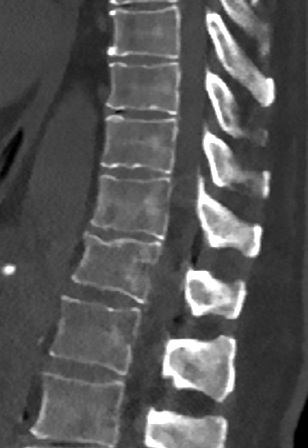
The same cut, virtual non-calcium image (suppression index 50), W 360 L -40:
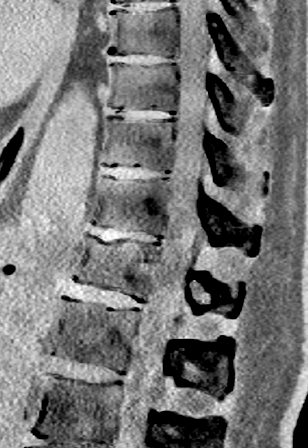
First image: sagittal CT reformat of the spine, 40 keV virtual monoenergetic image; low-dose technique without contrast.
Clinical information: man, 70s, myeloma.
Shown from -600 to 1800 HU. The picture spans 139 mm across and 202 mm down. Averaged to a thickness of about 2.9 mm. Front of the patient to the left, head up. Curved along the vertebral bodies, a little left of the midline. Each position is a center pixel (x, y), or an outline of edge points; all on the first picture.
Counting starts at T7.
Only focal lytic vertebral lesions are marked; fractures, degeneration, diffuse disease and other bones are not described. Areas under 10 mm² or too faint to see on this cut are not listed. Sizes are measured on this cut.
The image shows T7 to L2.
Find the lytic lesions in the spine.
6 mm lytic lesion, at center (129, 22).
Total: one lytic lesion.